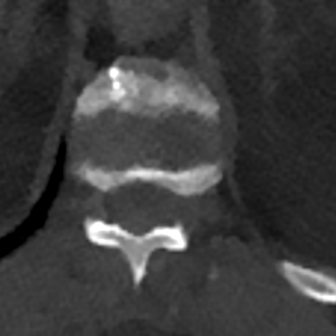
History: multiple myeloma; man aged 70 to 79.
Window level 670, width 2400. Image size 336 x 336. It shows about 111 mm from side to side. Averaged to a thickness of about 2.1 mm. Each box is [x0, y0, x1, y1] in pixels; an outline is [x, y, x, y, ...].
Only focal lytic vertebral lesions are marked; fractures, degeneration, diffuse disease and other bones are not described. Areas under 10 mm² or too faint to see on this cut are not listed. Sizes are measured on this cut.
Axial CT slice, enlarged on the vertebra, monoenergetic 40 keV image; unenhanced low-dose dual-energy scan.
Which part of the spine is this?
Region: thoracic spine.
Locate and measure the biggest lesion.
No lytic lesion is recorded on this cut.